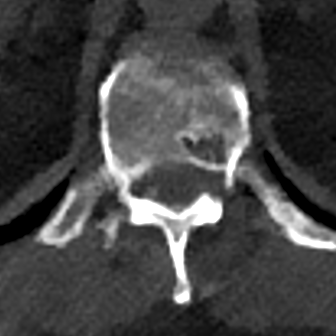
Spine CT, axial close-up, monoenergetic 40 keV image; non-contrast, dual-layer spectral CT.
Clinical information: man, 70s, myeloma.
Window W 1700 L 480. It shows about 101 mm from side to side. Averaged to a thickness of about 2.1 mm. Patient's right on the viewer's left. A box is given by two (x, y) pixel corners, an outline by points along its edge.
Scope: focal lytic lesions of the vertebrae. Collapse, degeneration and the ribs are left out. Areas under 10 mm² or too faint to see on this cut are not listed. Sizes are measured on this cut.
Thoracic spine.
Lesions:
14 x 8 mm lytic lesion, outline (213, 135) (221, 136) (224, 141) (225, 154) (220, 162) (210, 162) (183, 144) (184, 139) (195, 143) (200, 138).
Summary: one lytic lesion.